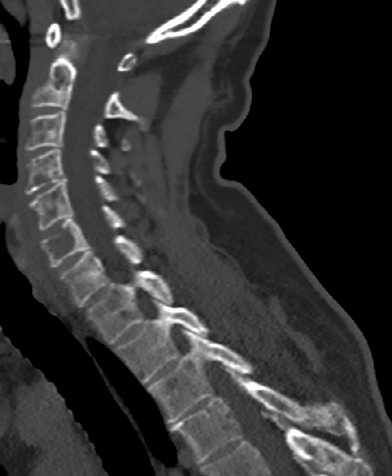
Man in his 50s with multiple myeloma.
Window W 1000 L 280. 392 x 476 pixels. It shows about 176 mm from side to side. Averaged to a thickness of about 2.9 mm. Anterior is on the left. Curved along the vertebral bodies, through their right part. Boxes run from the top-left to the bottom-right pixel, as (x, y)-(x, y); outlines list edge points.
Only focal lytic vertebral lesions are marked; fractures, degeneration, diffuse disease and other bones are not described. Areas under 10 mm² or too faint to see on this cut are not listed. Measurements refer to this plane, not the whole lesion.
Spine CT, sagittal reformat, 80 keV virtual monoenergetic image; unenhanced low-dose dual-energy scan.
The image shows C1 to T5.
Levels:
C1: (46, 23)-(134, 69)
C2: (33, 58)-(136, 119)
C3: (25, 111)-(130, 150)
C4: (27, 150)-(108, 192)
C5: (30, 176)-(117, 230)
C6: (42, 206)-(123, 266)
C7: (60, 237)-(141, 306)
T1: (88, 271)-(171, 343)
T2: (116, 304)-(206, 382)
T3: (148, 332)-(251, 422)
T4: (172, 377)-(358, 462)
T5: (201, 417)-(373, 475)
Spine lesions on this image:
Focal lytic lesion, 5 mm, at (55, 78)-(63, 88). 7 mm focal lytic lesion, at (33, 175)-(48, 184). 14 mm focal lytic lesion, outline (63, 229) (69, 229) (69, 233) (74, 243) (67, 253) (56, 258) (49, 246) (49, 239) (55, 238). 6 mm focal lytic lesion, at (166, 378)-(177, 391). Focal lytic lesion, 5 mm, at (184, 361)-(193, 368).
In all, five focal lytic lesions on this image. The largest measures 14 mm.